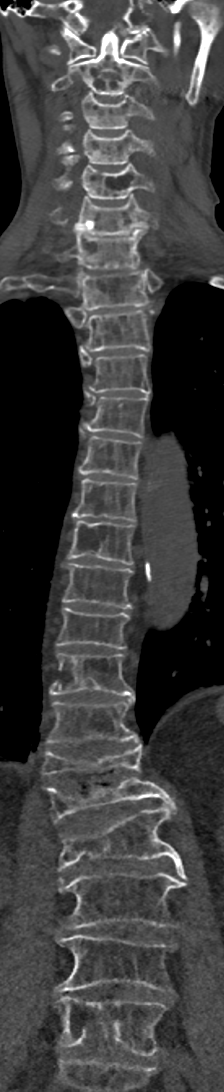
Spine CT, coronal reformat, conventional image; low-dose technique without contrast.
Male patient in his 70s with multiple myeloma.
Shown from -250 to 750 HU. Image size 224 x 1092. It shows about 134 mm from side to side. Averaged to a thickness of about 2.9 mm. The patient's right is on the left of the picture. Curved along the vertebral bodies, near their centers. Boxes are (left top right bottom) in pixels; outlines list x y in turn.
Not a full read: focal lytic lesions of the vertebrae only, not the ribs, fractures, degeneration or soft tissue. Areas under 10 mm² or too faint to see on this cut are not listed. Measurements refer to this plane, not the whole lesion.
Levels shown: C1 to L5.
Lesions:
Focal osteolytic lesion, 14 x 11 mm, seen as 2 separate areas, of which the first was measured, (104 66 122 88) and (91 67 105 89).
Focal osteolytic lesion, 6 x 2 mm, at (122 102 130 109).
Focal osteolytic lesion, 6 x 4 mm, at (92 140 98 147).
Focal osteolytic lesion, 11 x 4 mm, at (117 138 131 151).
Focal osteolytic lesion, 4 x 3 mm, at (91 176 96 181).
Focal osteolytic lesion, 18 x 9 mm, at (105 173 133 189).
Focal osteolytic lesion, 7 x 4 mm, at (122 212 130 222).
Focal osteolytic lesion, 12 x 7 mm, at (81 237 97 252).
Focal osteolytic lesion, 14 x 11 mm, at (98 278 121 296).
Focal osteolytic lesion, 5 x 3 mm, at (91 320 96 327).
Focal osteolytic lesion, 12 x 10 mm, at (104 322 120 340).
Focal osteolytic lesion, 5 x 3 mm, at (119 316 126 320).
Focal osteolytic lesion, 21 x 9 mm, at (132 358 147 390).
Focal osteolytic lesion, 14 x 9 mm, seen as 2 separate areas, of which the first was measured, (102 406 119 425) and (125 403 140 413).
Focal osteolytic lesion, 14 x 8 mm, seen as 2 separate areas, of which the first was measured, (122 444 135 466) and (107 443 112 455).
Focal osteolytic lesion, 4 x 3 mm, at (108 460 113 466).
Focal osteolytic lesion, 17 x 12 mm, seen as 2 separate areas, of which the first was measured, (85 486 105 512) and (119 491 126 510).
Focal osteolytic lesion, 26 x 17 mm, outline (82 525 87 528 97 528 99 526 113 527 114 552 111 553 109 551 109 541 107 539 103 541 96 551 91 549 80 551 78 549 78 530).
Focal osteolytic lesion, 14 x 5 mm, seen as 2 separate areas, of which the first was measured, (74 570 82 593) and (86 589 90 597).
Focal osteolytic lesion, 18 x 11 mm, seen as 2 separate areas, of which the first was measured, outline (110 619 114 620 114 625 112 627 112 631 107 641 101 639 91 639 89 637 91 630 96 630 100 624 104 625 103 628 106 629) and (70 623 80 634).
Focal osteolytic lesion, 16 x 9 mm, at (59 660 73 686).
Focal osteolytic lesion, 29 x 17 mm, outline (102 658 104 658 109 665 112 664 113 660 116 660 116 665 118 668 116 680 122 684 123 687 121 690 116 690 100 683 98 681 98 677 101 675 101 673 99 671 90 667 83 669 85 660).
Focal osteolytic lesion, 17 x 12 mm, at (88 712 113 733).
Focal osteolytic lesion, 8 x 5 mm, at (55 800 65 810).
Focal osteolytic lesion, 8 x 5 mm, at (128 785 140 792).
Focal osteolytic lesion, 14 x 5 mm, at (73 842 95 849).
Focal osteolytic lesion, 18 x 14 mm, at (125 822 147 851).
Focal osteolytic lesion, 48 x 23 mm, outline (154 879 159 880 162 893 154 893 150 885 145 889 145 893 154 895 152 898 156 900 155 905 158 907 155 910 160 912 158 916 88 917 87 912 99 911 95 906 86 905 88 902 85 898 88 893 95 894 101 886 113 881 148 882).
Focal osteolytic lesion, 27 x 16 mm, outline (83 941 91 942 95 945 102 944 106 948 104 955 101 953 96 954 97 959 93 964 93 973 91 980 86 980 84 975 81 974 79 976 79 980 77 981 76 975 80 968 81 960 88 951 86 945 81 944).
Focal osteolytic lesion, 20 x 15 mm, seen as 2 separate areas, of which the first was measured, (70 1004 94 1037) and (111 1006 126 1020).
Focal osteolytic lesion, 11 x 8 mm, at (132 1008 145 1025).
Focal osteolytic lesion, 8 x 5 mm, at (143 1039 152 1051).